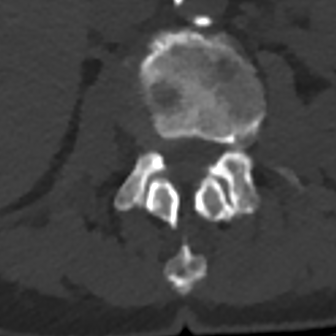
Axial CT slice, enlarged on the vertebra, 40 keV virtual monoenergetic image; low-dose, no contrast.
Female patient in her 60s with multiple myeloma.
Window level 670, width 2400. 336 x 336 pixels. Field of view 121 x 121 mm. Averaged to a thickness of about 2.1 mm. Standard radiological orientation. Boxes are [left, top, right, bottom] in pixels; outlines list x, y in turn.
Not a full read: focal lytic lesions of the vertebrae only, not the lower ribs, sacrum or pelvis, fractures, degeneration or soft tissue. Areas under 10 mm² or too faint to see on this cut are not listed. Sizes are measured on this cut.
Region: lumbar spine.
Levels in the slice: L2 and L3.
Recorded lesions:
- Osteolytic lesion, 8 mm, at [217, 59, 235, 79].